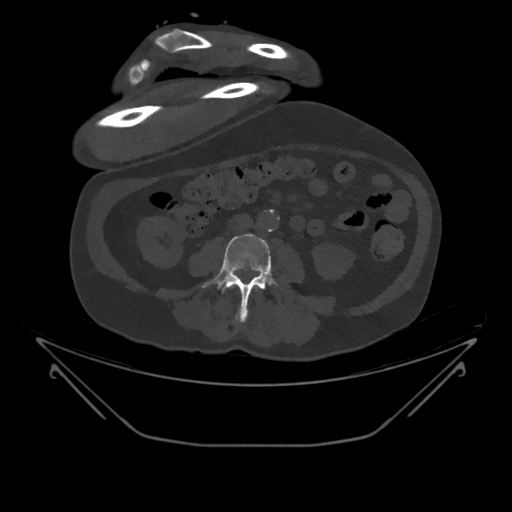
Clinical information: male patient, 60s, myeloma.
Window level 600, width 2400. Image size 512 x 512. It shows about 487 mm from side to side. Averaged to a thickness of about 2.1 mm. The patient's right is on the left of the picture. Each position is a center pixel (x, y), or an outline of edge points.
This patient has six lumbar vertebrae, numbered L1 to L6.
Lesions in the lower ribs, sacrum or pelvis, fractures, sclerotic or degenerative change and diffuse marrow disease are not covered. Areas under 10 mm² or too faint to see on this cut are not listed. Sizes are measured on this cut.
Transverse CT image of the body, virtual monoenergetic reconstruction at 40 keV; low-dose technique without contrast.
The slice lies in the lumbar spine.
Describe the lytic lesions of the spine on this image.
No focal lytic lesion is marked on this image.